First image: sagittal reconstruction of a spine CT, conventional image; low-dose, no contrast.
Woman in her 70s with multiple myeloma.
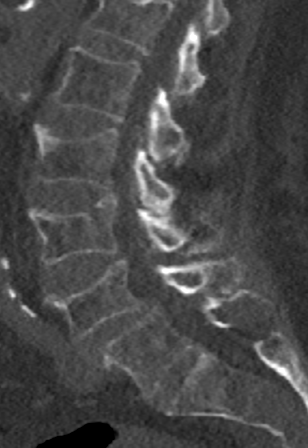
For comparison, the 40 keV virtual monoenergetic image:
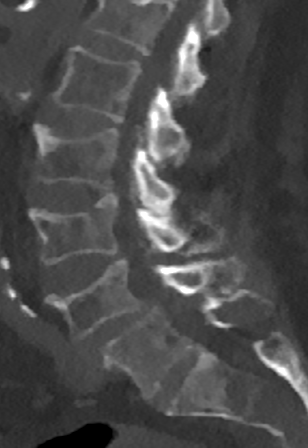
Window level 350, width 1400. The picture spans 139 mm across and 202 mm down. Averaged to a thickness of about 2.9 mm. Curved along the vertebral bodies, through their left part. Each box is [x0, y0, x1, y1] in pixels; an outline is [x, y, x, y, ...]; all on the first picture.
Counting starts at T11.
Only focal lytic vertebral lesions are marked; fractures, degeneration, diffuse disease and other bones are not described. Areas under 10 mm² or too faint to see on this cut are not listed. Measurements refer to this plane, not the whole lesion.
Levels shown: T11 to L5.
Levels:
T11: [206, 0, 230, 35]; T12: [87, 0, 206, 96]; L1: [54, 47, 187, 164]; L2: [35, 124, 175, 217]; L3: [29, 194, 211, 264]; L4: [46, 257, 243, 337]; L5: [104, 291, 264, 397]
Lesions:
| Label | Size on this cut | Position |
|---|---|---|
| focal osteolytic lesion | 15 x 12 mm, mean about -10 HU | [49, 146, 79, 176] |
| focal osteolytic lesion | 7 x 5 mm | [72, 219, 82, 233] |
| focal osteolytic lesion | 5 x 4 mm | [166, 336, 176, 344] |